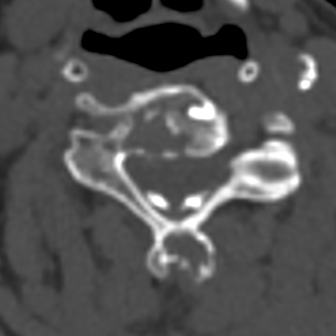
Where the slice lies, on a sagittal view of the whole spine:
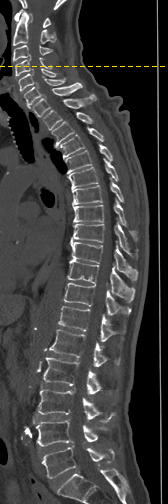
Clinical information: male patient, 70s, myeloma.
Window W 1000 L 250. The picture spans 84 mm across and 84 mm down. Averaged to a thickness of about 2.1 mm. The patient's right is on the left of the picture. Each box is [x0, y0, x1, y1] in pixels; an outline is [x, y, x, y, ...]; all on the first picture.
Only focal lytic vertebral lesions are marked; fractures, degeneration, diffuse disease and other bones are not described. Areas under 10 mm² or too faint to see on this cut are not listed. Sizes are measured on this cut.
Top picture: spine CT, axial close-up, conventional image; unenhanced low-dose dual-energy scan.
The slice cuts parts of C4 and C5.
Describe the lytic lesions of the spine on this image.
16 x 13 mm osteolytic lesion, outline [162, 100, 173, 102, 162, 113, 166, 128, 175, 137, 184, 135, 188, 143, 183, 148, 166, 148, 160, 152, 126, 148, 123, 142, 133, 130, 134, 115, 141, 112, 147, 121, 151, 121, 159, 113, 154, 105].